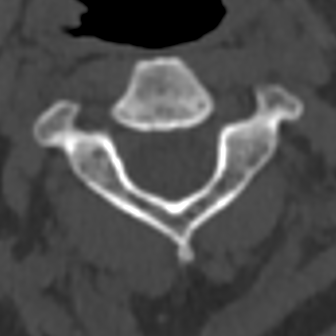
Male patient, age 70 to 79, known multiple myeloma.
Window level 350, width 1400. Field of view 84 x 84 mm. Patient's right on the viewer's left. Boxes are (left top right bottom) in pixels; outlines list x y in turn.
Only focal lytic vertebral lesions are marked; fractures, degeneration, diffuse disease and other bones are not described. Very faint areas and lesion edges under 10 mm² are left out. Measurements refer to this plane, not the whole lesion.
Transverse CT image centered on the spine, conventional reconstruction; non-contrast, dual-layer spectral CT.
This is C2.
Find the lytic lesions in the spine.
No focal lytic lesion is marked on this image.